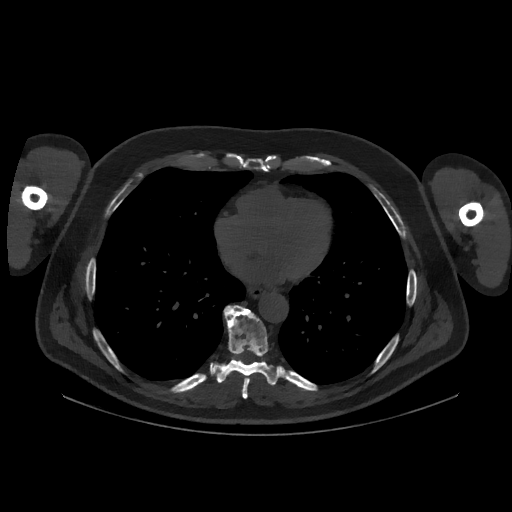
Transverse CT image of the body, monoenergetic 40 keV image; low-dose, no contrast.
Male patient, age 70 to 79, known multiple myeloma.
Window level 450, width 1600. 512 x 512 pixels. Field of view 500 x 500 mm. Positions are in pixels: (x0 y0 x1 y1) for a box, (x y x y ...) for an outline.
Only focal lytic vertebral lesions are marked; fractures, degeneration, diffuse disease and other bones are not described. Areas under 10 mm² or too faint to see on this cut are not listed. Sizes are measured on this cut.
Region: thoracic spine.
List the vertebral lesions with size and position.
[{"label": "osteolytic lesion", "size": "7 by 3 mm", "location": "(232 344 235 350)"},
{"label": "osteolytic lesion", "size": "12 by 6 mm", "location": "(234 333 245 338)"},
{"label": "osteolytic lesion", "size": "10 by 7 mm", "location": "in 3 parts (size of the first), (245 316 253 323), (236 315 243 319) and (239 322 242 327)"}]